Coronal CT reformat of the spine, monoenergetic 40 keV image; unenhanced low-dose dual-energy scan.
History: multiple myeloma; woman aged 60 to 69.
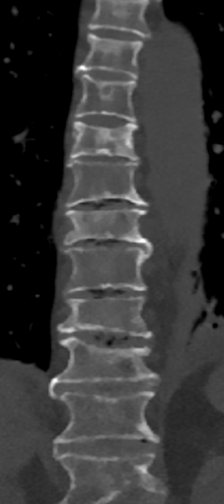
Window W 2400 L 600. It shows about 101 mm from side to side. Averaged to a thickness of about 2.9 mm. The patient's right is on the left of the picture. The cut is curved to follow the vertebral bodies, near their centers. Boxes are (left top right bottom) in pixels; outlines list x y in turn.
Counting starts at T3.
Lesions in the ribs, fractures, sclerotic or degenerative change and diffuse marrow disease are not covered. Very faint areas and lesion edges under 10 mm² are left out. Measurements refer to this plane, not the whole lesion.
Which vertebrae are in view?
Levels shown: T3 to L1.
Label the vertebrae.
T3: (89 0 148 36); T4: (79 34 142 77); T5: (74 75 135 120); T6: (70 122 136 158); T7: (66 161 144 205); T8: (64 208 150 246); T9: (66 247 148 292); T10: (57 296 152 336); T11: (50 338 156 391); T12: (52 392 159 441); L1: (55 453 165 503)
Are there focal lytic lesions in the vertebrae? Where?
Focal osteolytic lesion, 9 x 6 mm, at (126 6 139 23).
Focal osteolytic lesion, 10 x 6 mm, seen as 2 separate areas, of which the first was measured, (119 49 132 70) and (94 52 101 64).
Focal osteolytic lesion, 7 x 5 mm, at (83 136 94 147).
Focal osteolytic lesion, 5 x 3 mm, at (116 213 126 220).
Focal osteolytic lesion, 16 x 11 mm, at (109 255 135 283).
Focal osteolytic lesion, 8 x 6 mm, at (118 359 135 377).
Focal osteolytic lesion, partly visible, at (70 490 97 503).